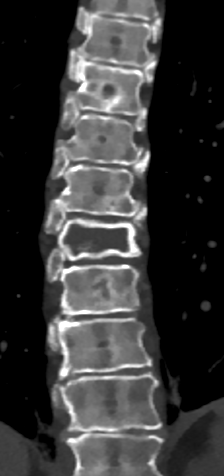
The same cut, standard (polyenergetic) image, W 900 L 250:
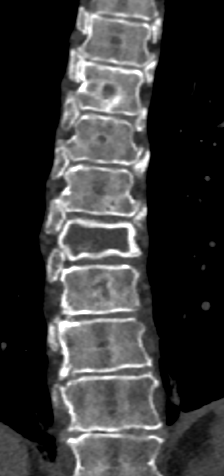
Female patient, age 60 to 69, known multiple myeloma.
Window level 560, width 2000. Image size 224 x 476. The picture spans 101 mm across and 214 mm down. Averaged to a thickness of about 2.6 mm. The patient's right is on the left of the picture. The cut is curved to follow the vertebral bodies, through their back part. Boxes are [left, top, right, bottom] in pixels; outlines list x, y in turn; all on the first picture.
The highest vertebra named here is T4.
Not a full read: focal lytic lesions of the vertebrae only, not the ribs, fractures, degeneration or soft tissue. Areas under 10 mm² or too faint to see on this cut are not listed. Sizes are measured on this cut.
Top picture: coronal reconstruction of a spine CT, monoenergetic 40 keV image; low-dose technique without contrast.
The image shows T4 to L1.
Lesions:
28 mm lytic lesion, outline [72, 224, 78, 224, 82, 228, 124, 228, 127, 247, 124, 251, 119, 248, 105, 248, 101, 251, 81, 250, 75, 253, 71, 245, 65, 242]. Lytic lesion, 9 mm, at [97, 279, 109, 298].
Summary: two lytic lesions. Largest: 28 mm.